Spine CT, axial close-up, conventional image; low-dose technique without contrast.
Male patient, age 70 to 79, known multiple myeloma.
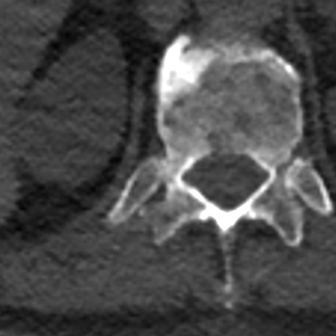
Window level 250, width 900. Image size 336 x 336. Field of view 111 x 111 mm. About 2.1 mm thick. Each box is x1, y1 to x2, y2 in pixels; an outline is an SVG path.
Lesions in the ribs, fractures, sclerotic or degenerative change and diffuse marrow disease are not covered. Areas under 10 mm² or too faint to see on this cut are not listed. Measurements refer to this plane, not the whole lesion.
Thoracic spine.
This is T12.
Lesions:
Focal lytic lesion, 6 by 4 mm, at x1=161 y1=211 x2=177 y2=224. 6 by 5 mm focal lytic lesion, at x1=234 y1=113 x2=248 y2=129.
Summary: two focal lytic lesions.